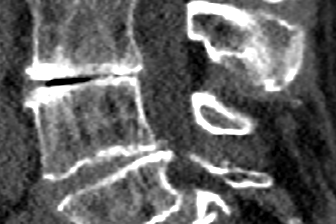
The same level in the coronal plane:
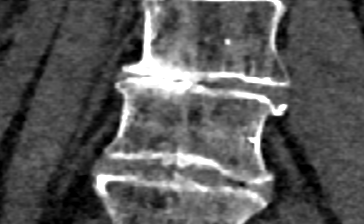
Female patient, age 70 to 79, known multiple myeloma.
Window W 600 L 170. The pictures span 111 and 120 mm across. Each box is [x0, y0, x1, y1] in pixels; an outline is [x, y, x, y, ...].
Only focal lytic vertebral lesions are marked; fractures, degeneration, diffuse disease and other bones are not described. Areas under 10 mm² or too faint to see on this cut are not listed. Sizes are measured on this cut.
Sagittal and coronal CT close-ups of one vertebra, standard (polyenergetic) image; low-dose, no contrast.
The pictures show the lumbar spine.
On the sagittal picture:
- Focal lytic lesion, 16 x 5 mm, at [111, 7, 127, 55].
- Focal lytic lesion, 7 x 4 mm, at [105, 97, 119, 115].
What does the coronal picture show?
Focal lytic lesion, 8 x 5 mm, at [162, 10, 178, 32].
Focal lytic lesion, 20 x 10 mm, at [195, 3, 226, 60].
Focal lytic lesion, 6 x 4 mm, at [188, 108, 201, 124].
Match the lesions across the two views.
Sagittal [111, 7, 127, 55] matches coronal [195, 3, 226, 60]; AP 5 mm, transverse 10 mm, craniocaudal 19 mm.
Sagittal [105, 97, 119, 115] matches coronal [188, 108, 201, 124]; AP 5 mm, transverse 4 mm, craniocaudal 6 mm.